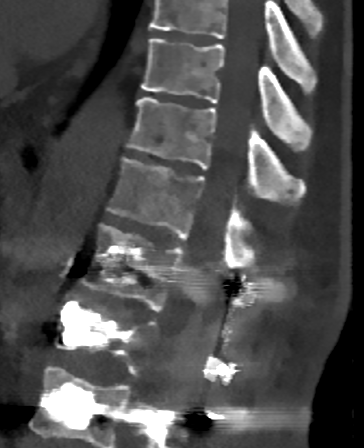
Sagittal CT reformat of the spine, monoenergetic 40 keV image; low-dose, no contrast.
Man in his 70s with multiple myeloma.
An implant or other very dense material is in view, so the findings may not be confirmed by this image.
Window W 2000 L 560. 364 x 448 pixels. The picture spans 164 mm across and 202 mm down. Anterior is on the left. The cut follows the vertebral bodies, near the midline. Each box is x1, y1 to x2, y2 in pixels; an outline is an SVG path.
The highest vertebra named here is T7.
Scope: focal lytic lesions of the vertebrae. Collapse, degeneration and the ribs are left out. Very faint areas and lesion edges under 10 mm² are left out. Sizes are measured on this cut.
Vertebrae in view: T7 to L2.
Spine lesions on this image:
Focal osteolytic lesion, 0.5 x 0.4 cm, at x1=153 y1=134 x2=162 y2=143.
Summary: one focal osteolytic lesion.